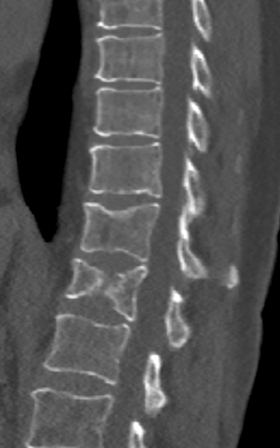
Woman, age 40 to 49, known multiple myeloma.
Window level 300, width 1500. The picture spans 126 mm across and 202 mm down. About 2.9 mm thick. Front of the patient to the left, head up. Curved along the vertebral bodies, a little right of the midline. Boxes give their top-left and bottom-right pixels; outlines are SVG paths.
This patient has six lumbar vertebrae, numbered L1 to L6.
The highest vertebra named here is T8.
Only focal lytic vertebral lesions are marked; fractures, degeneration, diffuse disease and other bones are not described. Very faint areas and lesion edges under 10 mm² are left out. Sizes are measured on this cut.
Sagittal reconstruction of a spine CT, conventional image; low-dose technique without contrast.
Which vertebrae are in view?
The image shows T8 to L3.
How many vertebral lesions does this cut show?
Three focal lytic lesions.
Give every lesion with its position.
- Focal lytic lesion, 8 by 5 mm, at x1=117 y1=6 x2=127 y2=22.
- Focal lytic lesion, 5 by 2 mm, at x1=150 y1=3 x2=155 y2=14.
- Focal lytic lesion, 9 by 4 mm, at x1=100 y1=224 x2=110 y2=242.